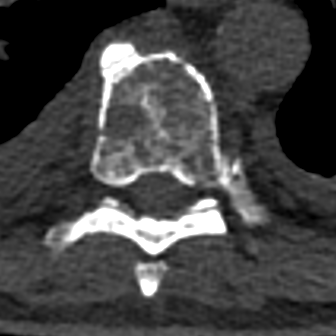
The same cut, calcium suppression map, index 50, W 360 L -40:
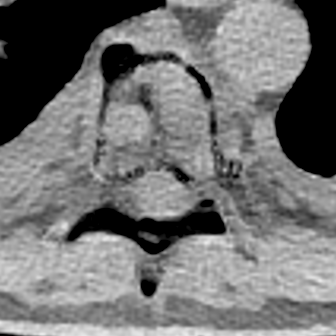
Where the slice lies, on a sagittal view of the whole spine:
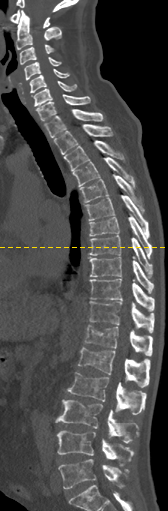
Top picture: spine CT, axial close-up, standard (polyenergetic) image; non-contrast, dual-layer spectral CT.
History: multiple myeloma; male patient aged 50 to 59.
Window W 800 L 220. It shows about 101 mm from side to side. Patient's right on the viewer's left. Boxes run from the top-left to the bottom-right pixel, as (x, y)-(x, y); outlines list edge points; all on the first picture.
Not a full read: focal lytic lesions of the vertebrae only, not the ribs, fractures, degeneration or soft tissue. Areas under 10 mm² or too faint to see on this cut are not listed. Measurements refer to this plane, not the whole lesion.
The slice cuts parts of T7 and T8.
T8 lies at (46, 45)-(225, 253).
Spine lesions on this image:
Lytic lesion, 25 by 16 mm, seen as 3 separate areas, of which the first was measured, outline (155, 61) (180, 64) (185, 75) (197, 84) (192, 110) (200, 118) (195, 126) (163, 124) (166, 109) (151, 93) (152, 89) (160, 86) (158, 82) (128, 83) (129, 77) (139, 67) (151, 70), outline (117, 86) (123, 86) (127, 90) (119, 101) (124, 105) (139, 105) (149, 118) (149, 132) (143, 138) (143, 147) (146, 150) (144, 158) (135, 154) (130, 137) (111, 142) (103, 131) (106, 125) (106, 110) (110, 102) (116, 98) and (198, 131)-(213, 170). Lytic lesion, 4 by 4 mm, at (167, 143)-(181, 155).
Summary: two lytic lesions. The largest measures 25 by 16 mm.